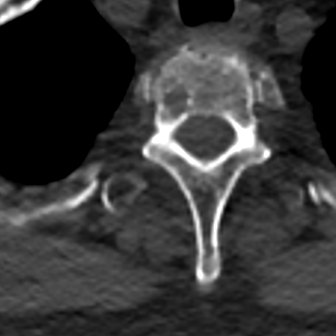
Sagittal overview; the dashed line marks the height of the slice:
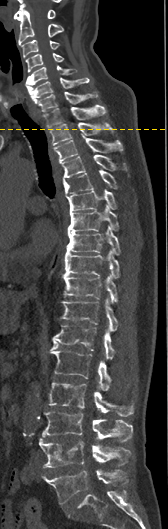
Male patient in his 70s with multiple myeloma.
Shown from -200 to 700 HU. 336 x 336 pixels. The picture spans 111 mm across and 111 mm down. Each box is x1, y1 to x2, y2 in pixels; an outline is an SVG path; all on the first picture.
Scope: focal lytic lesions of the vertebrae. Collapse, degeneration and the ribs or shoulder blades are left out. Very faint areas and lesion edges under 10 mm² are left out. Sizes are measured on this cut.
Top picture: spine CT, axial close-up, conventional image; low-dose, no contrast.
The slice cuts parts of T2 and T3.
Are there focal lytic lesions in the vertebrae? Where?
9 x 8 mm focal lytic lesion, outline M173 90H183L188 95L183 109L176 115L164 102V96Z.
Summary: one focal lytic lesion.